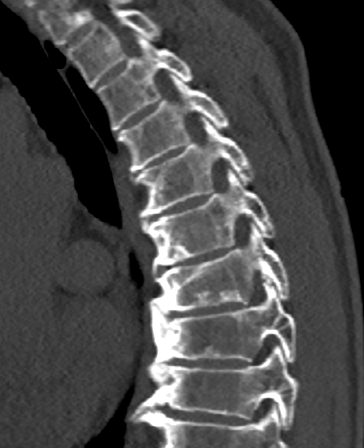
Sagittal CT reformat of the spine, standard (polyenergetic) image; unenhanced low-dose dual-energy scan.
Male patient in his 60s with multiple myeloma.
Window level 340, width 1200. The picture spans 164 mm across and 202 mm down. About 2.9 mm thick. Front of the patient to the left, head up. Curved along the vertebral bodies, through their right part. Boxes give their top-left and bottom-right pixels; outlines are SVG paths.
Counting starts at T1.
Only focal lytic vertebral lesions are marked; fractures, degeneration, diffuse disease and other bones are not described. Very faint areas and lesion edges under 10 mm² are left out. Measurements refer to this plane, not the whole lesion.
The image shows T1 to T10.
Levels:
T1: x1=38 y1=0 x2=132 y2=44
T2: x1=67 y1=10 x2=160 y2=86
T3: x1=97 y1=38 x2=191 y2=128
T4: x1=118 y1=76 x2=228 y2=171
T5: x1=135 y1=121 x2=251 y2=216
T6: x1=142 y1=172 x2=273 y2=265
T7: x1=151 y1=226 x2=288 y2=313
T8: x1=150 y1=281 x2=295 y2=366
T9: x1=140 y1=348 x2=297 y2=429
T10: x1=140 y1=408 x2=287 y2=447
Findings:
0.5 x 0.3 cm lytic lesion, at x1=69 y1=5 x2=78 y2=11.
In all, one lytic lesion on this image.